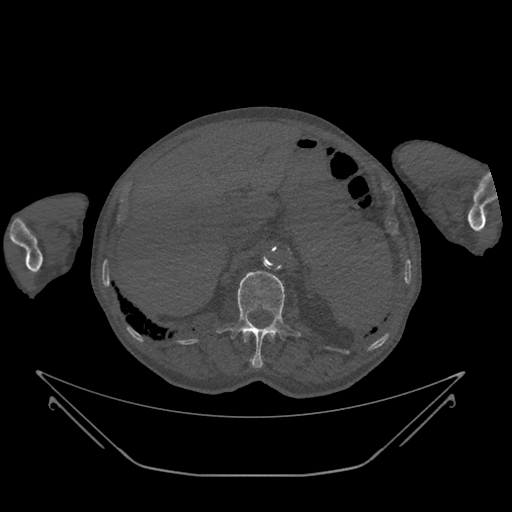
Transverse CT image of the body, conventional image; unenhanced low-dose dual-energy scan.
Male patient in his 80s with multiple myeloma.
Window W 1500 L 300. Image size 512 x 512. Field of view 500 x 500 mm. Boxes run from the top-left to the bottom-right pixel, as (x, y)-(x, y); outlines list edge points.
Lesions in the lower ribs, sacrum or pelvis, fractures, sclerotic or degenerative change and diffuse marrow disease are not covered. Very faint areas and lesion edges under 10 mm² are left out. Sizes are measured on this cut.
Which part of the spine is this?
Region: thoracic and lumbar spine.
Vertebra: (216, 271)-(300, 367).
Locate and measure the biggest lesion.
No lytic lesion was outlined on this cut.